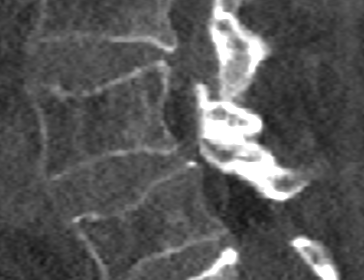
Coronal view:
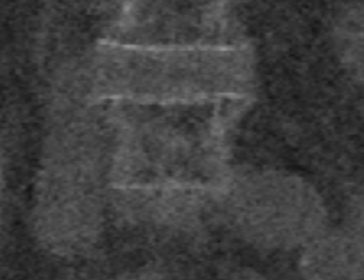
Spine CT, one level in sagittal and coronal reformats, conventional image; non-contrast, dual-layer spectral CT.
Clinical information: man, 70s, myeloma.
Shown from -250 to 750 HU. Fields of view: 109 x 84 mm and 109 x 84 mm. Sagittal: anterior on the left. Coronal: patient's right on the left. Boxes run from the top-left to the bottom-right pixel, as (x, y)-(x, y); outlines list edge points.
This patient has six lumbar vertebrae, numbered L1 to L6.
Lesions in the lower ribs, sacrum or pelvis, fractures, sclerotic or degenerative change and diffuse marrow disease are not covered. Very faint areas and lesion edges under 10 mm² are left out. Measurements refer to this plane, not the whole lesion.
Lumbar spine.
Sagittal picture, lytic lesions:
- Focal osteolytic lesion, partly visible, outline (47, 0) (101, 2) (97, 10) (91, 7) (81, 10) (73, 4) (61, 13) (65, 17) (64, 23) (58, 22) (48, 27) (47, 23) (54, 16) (47, 10); attenuation near 0 HU.
- Focal osteolytic lesion, 9 by 5 mm, at (42, 97)-(67, 119).
- Focal osteolytic lesion, 11 by 6 mm, at (83, 94)-(104, 129); attenuation near -20 HU.
- Focal osteolytic lesion, 5 by 3 mm, at (148, 128)-(162, 141).
- Focal osteolytic lesion, 17 by 11 mm, outline (110, 222) (117, 227) (121, 235) (120, 251) (116, 252) (113, 258) (119, 259) (124, 254) (139, 255) (130, 268) (117, 277) (109, 275) (109, 267) (104, 263) (96, 242) (106, 242) (109, 239); attenuation near 10 HU.
- Focal osteolytic lesion, 9 by 4 mm, at (180, 193)-(197, 221).
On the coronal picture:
- Focal osteolytic lesion, partly visible, at (138, 0)-(210, 44); attenuation near 0 HU.
- Focal osteolytic lesion, 7 by 4 mm, at (143, 137)-(161, 159).
- Focal osteolytic lesion, 14 by 9 mm, at (173, 105)-(212, 134); attenuation near -30 HU.
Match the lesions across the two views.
Sagittal (42, 97)-(67, 119) matches coronal (173, 105)-(212, 134); AP 8 mm, transverse 12 mm, craniocaudal 9 mm.